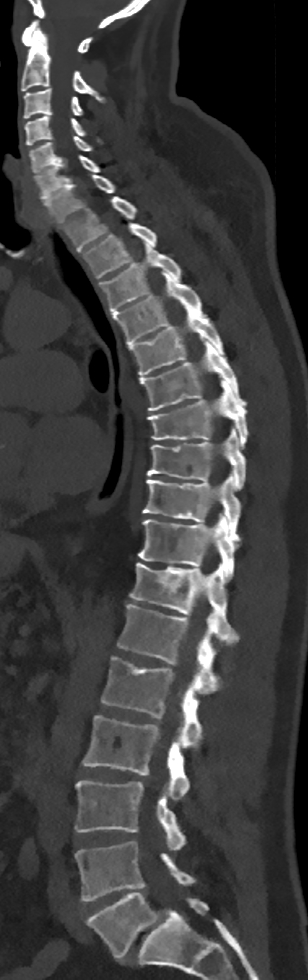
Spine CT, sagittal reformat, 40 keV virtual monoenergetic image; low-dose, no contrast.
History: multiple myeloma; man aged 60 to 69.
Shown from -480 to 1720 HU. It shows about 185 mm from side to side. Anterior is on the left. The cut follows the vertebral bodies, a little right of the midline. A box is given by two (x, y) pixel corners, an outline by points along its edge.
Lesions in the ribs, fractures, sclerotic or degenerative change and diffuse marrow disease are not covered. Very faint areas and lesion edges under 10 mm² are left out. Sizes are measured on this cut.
Vertebrae in view: C1 to L5.
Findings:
- 5 x 4 mm lytic lesion, at (186, 465)-(192, 472).
- 7 x 4 mm lytic lesion, at (153, 493)-(160, 503).
- 10 x 6 mm lytic lesion, at (168, 536)-(177, 551).
- 7 x 5 mm lytic lesion, at (179, 583)-(188, 594).
- 8 x 6 mm lytic lesion, at (112, 737)-(121, 748).
- 6 x 3 mm lytic lesion, at (83, 859)-(88, 868).